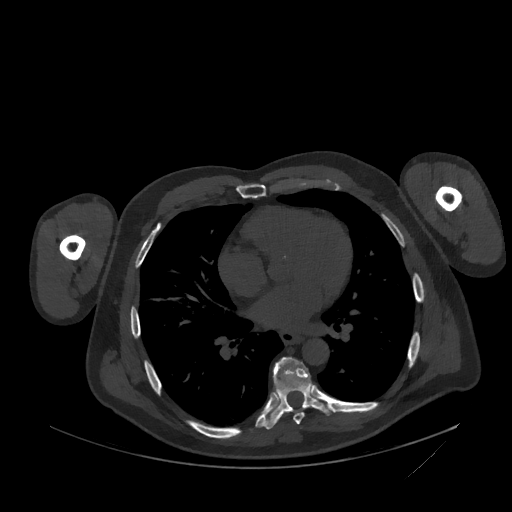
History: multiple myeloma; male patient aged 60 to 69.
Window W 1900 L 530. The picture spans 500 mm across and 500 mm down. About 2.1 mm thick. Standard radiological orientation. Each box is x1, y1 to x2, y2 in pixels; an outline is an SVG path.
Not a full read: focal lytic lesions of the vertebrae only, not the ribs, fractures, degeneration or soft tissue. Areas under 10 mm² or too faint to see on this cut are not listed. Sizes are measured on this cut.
Transverse CT image of the body, virtual monoenergetic reconstruction at 40 keV; unenhanced low-dose dual-energy scan.
Thoracic spine.
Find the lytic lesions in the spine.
No lytic lesion is recorded on this cut.